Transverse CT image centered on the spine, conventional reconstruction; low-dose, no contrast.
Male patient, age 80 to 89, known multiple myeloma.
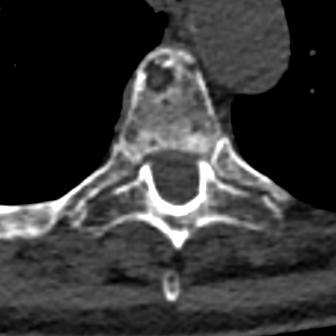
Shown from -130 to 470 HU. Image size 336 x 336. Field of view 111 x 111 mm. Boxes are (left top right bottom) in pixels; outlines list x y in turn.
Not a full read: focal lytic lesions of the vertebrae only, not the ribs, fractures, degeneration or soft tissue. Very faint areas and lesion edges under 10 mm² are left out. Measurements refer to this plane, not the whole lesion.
Region: thoracic spine.
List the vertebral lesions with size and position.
5 by 4 mm osteolytic lesion, at (125 127 136 140). 11 by 10 mm osteolytic lesion, outline (150 61 168 67 175 75 174 80 159 92 153 92 146 85 146 65). Osteolytic lesion, 6 by 3 mm, at (194 94 204 110).
Total: three osteolytic lesions. Largest: 11 by 10 mm.